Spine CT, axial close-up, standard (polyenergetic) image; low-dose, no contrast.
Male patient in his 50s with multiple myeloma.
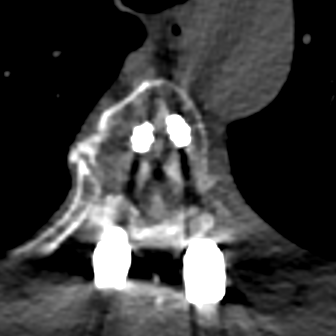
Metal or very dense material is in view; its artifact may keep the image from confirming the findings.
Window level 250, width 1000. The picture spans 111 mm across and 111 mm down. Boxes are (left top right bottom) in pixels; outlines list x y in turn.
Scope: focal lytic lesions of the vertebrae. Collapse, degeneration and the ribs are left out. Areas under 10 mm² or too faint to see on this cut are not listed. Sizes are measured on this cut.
Region: thoracic spine.
Vertebra: (81 80 209 283).
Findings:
Focal osteolytic lesion, 10 x 6 mm, at (101 136 126 155).
In all, one focal osteolytic lesion on this image.